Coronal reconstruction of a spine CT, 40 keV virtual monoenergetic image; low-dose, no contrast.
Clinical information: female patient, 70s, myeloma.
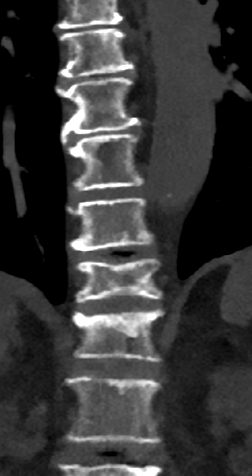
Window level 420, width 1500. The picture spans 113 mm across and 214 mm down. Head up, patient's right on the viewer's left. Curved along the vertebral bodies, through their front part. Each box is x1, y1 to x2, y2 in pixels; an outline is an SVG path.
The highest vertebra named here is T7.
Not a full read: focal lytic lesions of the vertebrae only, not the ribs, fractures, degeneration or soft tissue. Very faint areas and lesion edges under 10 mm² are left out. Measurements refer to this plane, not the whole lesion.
Levels shown: T7 to L3.
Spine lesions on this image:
- 14 x 8 mm osteolytic lesion, at x1=84 y1=83 x2=113 y2=102.
- 14 x 8 mm osteolytic lesion, at x1=88 y1=109 x2=117 y2=125.
- 13 x 8 mm osteolytic lesion, at x1=96 y1=141 x2=115 y2=169.
- 8 x 7 mm osteolytic lesion, at x1=126 y1=338 x2=142 y2=352.